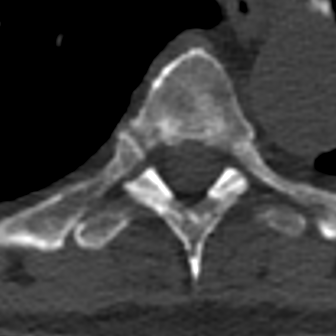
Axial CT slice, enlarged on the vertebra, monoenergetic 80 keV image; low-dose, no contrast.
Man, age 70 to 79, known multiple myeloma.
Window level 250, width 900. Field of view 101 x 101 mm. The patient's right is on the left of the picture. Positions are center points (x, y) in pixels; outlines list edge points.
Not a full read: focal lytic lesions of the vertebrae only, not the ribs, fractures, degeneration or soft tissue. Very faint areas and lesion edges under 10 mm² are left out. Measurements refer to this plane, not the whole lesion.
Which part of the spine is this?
Region: thoracic spine.
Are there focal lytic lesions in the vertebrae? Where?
No lytic lesion was outlined on this cut.